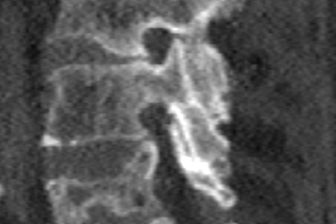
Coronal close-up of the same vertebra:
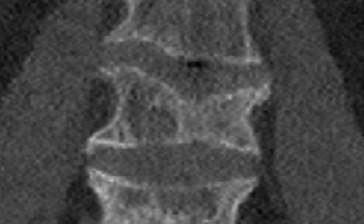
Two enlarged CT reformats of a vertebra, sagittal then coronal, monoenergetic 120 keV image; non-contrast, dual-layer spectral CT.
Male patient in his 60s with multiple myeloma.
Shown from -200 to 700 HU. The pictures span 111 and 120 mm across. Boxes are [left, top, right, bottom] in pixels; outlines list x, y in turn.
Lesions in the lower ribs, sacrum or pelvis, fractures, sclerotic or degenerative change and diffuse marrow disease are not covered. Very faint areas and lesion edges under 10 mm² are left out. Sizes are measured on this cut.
Region: lumbar spine.
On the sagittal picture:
- Osteolytic lesion, 22 x 13 mm, seen as 2 separate areas, of which the first was measured, outline [73, 74, 80, 75, 86, 86, 95, 83, 99, 98, 93, 113, 93, 133, 76, 134, 70, 139, 63, 140, 56, 134, 55, 124, 60, 108, 65, 113, 75, 112, 67, 100, 67, 77] and outline [109, 94, 114, 94, 117, 98, 114, 103, 117, 121, 112, 129, 103, 131, 100, 126, 109, 119, 103, 103].
- Osteolytic lesion, 7 x 5 mm, at [67, 188, 88, 203].
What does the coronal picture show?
- Osteolytic lesion, partly visible, seen as 2 separate areas, outline [223, 0, 237, 0, 237, 20, 242, 25, 243, 35, 243, 43, 238, 55, 229, 54, 229, 27, 223, 19] and outline [203, 4, 207, 6, 205, 14, 213, 12, 213, 19, 205, 22, 210, 30, 210, 39, 200, 48, 199, 43, 191, 37, 196, 35, 196, 27, 202, 21, 196, 16, 197, 5, 200, 13].
- Osteolytic lesion, 21 x 10 mm, seen as 2 separate areas, of which the first was measured, outline [135, 74, 150, 87, 156, 84, 160, 87, 160, 90, 150, 99, 146, 93, 142, 96, 144, 110, 139, 121, 138, 138, 131, 132, 131, 122, 125, 117, 125, 102, 128, 92, 134, 87] and outline [160, 106, 174, 117, 177, 127, 173, 137, 161, 133, 156, 141, 155, 113, 151, 112, 150, 119, 149, 110].
- Osteolytic lesion, 8 x 5 mm, at [125, 190, 148, 204].
- Osteolytic lesion, 16 x 10 mm, outline [203, 187, 213, 190, 212, 200, 216, 205, 216, 212, 213, 215, 207, 217, 198, 203, 188, 213, 180, 209, 177, 213, 173, 212, 170, 204, 173, 194, 177, 202, 179, 193, 186, 193, 190, 188, 196, 190].
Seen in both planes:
The lesion at [67, 188, 88, 203] (sagittal) is the one at [125, 190, 148, 204] (coronal): 7 mm front to back, 8 mm side to side, 5 mm tall.